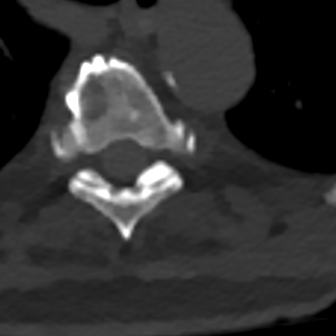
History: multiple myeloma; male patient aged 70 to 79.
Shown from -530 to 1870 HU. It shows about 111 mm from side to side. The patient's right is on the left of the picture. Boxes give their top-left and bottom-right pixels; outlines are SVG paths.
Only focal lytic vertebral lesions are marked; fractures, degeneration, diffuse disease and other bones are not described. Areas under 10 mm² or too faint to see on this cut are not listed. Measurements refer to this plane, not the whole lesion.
Axial CT slice, enlarged on the vertebra, 40 keV virtual monoenergetic image; low-dose, no contrast.
Region: thoracic spine.
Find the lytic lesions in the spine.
| Label | Size on this cut | Position |
|---|---|---|
| focal osteolytic lesion | 14 x 8 mm | x1=82 y1=79 x2=106 y2=121 |